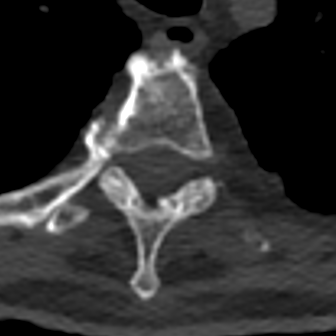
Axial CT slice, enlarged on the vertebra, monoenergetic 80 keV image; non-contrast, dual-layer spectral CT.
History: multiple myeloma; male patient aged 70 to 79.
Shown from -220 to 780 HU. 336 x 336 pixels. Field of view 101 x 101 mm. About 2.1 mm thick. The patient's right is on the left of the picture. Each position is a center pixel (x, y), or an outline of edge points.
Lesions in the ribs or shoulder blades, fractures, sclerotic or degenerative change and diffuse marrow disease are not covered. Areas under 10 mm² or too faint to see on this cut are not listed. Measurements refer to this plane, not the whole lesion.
Thoracic spine.
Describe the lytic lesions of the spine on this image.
No lytic lesion is recorded on this cut.